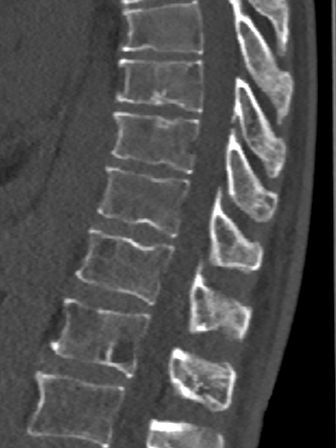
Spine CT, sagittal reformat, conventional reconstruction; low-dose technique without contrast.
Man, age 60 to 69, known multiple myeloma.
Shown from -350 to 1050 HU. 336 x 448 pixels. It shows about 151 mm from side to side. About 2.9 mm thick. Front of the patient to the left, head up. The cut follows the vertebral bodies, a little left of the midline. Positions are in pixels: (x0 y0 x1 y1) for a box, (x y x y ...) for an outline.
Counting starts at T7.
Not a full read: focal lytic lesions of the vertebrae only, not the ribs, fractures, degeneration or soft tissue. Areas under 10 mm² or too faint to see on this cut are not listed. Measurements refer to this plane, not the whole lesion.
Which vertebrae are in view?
Vertebrae in view: T7 to L2.
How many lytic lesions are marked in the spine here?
Six focal lytic lesions.
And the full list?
- 5 mm focal lytic lesion, at (136 33 146 42).
- 6 mm focal lytic lesion, at (192 32 199 44).
- 6 mm focal lytic lesion, at (188 65 198 77).
- 8 mm focal lytic lesion, at (99 240 114 253).
- 6 mm focal lytic lesion, at (73 331 85 337).
- 12 mm focal lytic lesion, at (112 340 133 362); attenuation near -20 HU.